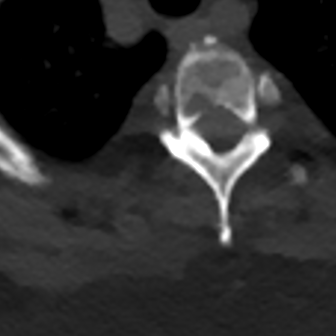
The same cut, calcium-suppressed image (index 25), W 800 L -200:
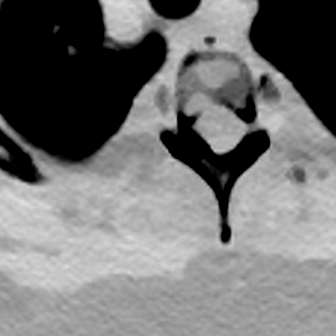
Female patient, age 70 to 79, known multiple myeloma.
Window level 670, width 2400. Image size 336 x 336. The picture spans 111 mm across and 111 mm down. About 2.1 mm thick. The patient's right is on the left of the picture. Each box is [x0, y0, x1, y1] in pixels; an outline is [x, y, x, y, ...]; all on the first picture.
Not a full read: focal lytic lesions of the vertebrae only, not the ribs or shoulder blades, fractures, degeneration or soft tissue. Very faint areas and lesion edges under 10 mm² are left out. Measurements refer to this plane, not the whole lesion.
First image: axial CT slice, enlarged on the vertebra, virtual monoenergetic reconstruction at 40 keV; low-dose technique without contrast.
Thoracic spine.
The vertebra's cross-section is at [163, 37, 268, 240].
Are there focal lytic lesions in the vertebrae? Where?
| Label | Size on this cut | Position |
|---|---|---|
| lytic lesion | 9 mm | [185, 93, 212, 113] |